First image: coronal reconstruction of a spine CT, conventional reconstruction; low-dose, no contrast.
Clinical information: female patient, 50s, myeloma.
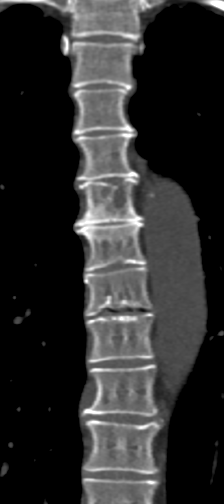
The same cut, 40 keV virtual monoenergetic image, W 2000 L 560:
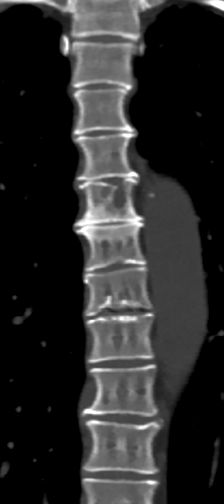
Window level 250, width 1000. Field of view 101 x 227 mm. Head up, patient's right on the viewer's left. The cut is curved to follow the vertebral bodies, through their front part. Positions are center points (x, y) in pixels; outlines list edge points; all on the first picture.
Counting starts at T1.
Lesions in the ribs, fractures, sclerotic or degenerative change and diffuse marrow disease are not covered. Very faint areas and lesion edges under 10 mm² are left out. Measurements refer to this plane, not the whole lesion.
The image shows T1 to T11.
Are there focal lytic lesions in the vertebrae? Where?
Lytic lesion, 11 mm, seen as 2 separate areas, of which the first was measured, center (119, 196) and center (106, 192); about 60 HU inside. Lytic lesion, 7 mm, at center (104, 248). Lytic lesion, 10 mm, at center (117, 336). 5 mm lytic lesion, at center (132, 336). 6 mm lytic lesion, at center (105, 397). 10 mm lytic lesion, at center (121, 390). 8 mm lytic lesion, at center (141, 386). Lytic lesion, 9 mm, seen as 2 separate areas, of which the first was measured, center (132, 450) and center (109, 440).
Total: eight lytic lesions.